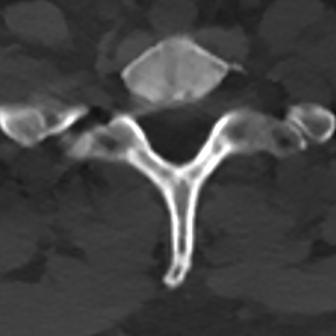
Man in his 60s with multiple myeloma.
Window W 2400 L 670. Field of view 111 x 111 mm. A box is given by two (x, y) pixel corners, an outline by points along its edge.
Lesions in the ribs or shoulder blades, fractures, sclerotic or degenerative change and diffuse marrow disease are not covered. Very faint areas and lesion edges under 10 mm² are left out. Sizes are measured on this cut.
Axial CT slice, enlarged on the vertebra, virtual monoenergetic reconstruction at 40 keV; non-contrast, dual-layer spectral CT.
The slice lies in the cervical and thoracic spine.
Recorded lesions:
No focal lytic lesion is marked on this image.